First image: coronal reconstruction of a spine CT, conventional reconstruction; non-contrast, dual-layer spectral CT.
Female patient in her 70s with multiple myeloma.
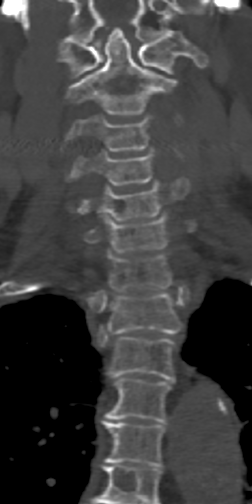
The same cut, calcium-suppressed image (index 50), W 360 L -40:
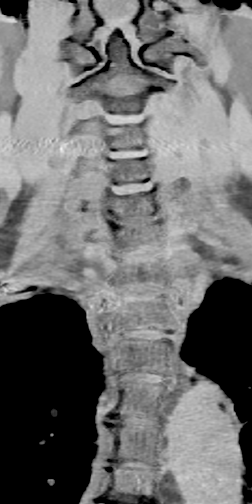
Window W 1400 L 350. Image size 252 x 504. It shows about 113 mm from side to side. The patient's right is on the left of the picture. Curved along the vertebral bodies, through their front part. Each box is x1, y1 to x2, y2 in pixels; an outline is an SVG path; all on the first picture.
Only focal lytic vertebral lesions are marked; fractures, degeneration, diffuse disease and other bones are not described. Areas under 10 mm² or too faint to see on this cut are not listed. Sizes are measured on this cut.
Vertebrae in view: C1 to T5.
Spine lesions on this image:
18 x 9 mm focal osteolytic lesion, at x1=106 y1=75 x2=145 y2=94. 6 x 3 mm focal osteolytic lesion, at x1=107 y1=128 x2=119 y2=134. Focal osteolytic lesion, 7 x 5 mm, at x1=111 y1=200 x2=126 y2=211. Focal osteolytic lesion, 8 x 3 mm, at x1=118 y1=228 x2=134 y2=235. 11 x 5 mm focal osteolytic lesion, at x1=151 y1=346 x2=163 y2=369. 6 x 3 mm focal osteolytic lesion, at x1=144 y1=402 x2=153 y2=414. 11 x 9 mm focal osteolytic lesion, seen as 2 separate areas, of which the first was measured, x1=114 y1=471 x2=134 y2=490 and x1=142 y1=479 x2=152 y2=494.
In all, seven focal osteolytic lesions on this image. The largest measures 18 x 9 mm.